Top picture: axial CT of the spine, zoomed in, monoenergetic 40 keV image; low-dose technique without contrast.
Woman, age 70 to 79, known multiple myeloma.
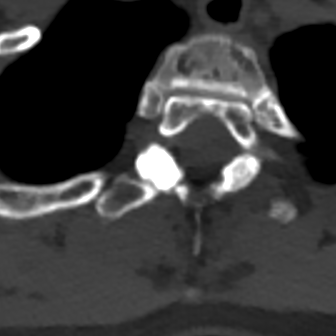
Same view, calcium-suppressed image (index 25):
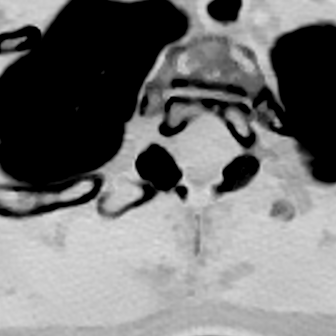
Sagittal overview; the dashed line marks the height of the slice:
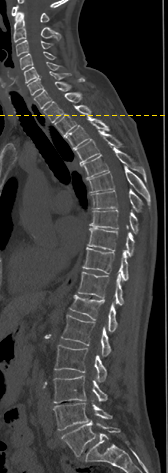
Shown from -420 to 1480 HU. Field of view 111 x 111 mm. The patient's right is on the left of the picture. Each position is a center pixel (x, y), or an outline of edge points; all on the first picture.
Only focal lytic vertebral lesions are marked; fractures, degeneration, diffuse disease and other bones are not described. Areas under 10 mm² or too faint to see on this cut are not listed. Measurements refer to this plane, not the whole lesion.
The slice cuts parts of T1, T2 and T3.
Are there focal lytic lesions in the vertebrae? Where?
7 by 5 mm focal osteolytic lesion, at center (186, 63). Focal osteolytic lesion, 11 by 4 mm, outline (231, 47) (239, 50) (246, 59) (251, 60) (254, 65) (253, 73) (238, 65) (237, 60) (230, 55). Focal osteolytic lesion, 6 by 3 mm, at center (234, 119).
Summary: three focal osteolytic lesions. Largest: 11 by 4 mm.